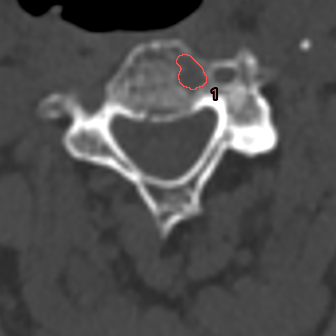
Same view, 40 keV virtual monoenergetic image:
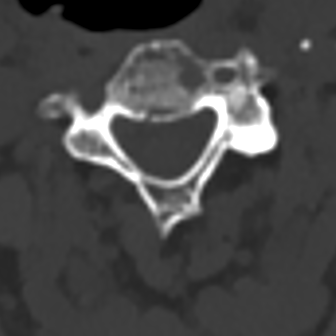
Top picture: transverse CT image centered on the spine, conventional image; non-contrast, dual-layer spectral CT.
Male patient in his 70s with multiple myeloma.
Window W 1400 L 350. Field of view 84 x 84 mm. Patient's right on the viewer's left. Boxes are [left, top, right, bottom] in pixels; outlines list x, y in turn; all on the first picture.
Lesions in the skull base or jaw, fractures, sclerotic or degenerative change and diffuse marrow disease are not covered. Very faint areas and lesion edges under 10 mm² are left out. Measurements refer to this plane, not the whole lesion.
Region: cervical spine.
The vertebra's cross-section is at [39, 40, 276, 234].
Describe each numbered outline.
1. 9 mm lytic lesion, at [177, 55, 205, 88]; about 60 HU inside.